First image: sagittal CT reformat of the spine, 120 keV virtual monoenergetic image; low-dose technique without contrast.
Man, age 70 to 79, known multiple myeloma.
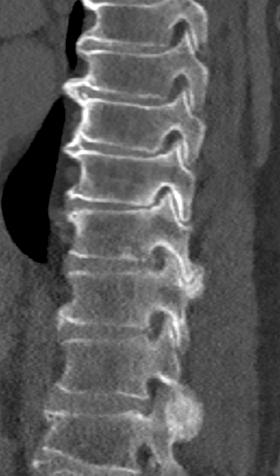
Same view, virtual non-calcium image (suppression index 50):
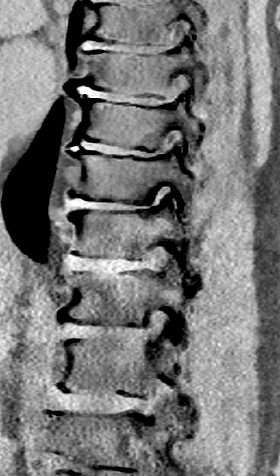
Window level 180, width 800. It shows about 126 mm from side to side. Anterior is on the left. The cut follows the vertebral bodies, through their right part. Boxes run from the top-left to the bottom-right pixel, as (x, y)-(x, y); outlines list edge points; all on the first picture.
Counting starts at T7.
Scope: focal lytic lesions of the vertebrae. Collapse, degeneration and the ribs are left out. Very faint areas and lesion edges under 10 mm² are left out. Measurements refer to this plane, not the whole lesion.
The image shows T7 to L3.
Levels:
T7: (79, 0)-(206, 46); T8: (65, 33)-(206, 108); T9: (64, 87)-(204, 163); T10: (66, 141)-(196, 220); T11: (66, 194)-(198, 282); T12: (58, 259)-(202, 348); L1: (57, 322)-(200, 439); L2: (42, 395)-(185, 475); L3: (34, 460)-(80, 475)
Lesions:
12 by 6 mm lytic lesion, at (91, 163)-(116, 177). Lytic lesion, 5 by 4 mm, at (133, 172)-(141, 181). Lytic lesion, 7 by 4 mm, at (156, 219)-(169, 229). Lytic lesion, 7 by 3 mm, at (162, 290)-(176, 296).
Summary: four lytic lesions. Largest: 12 by 6 mm.